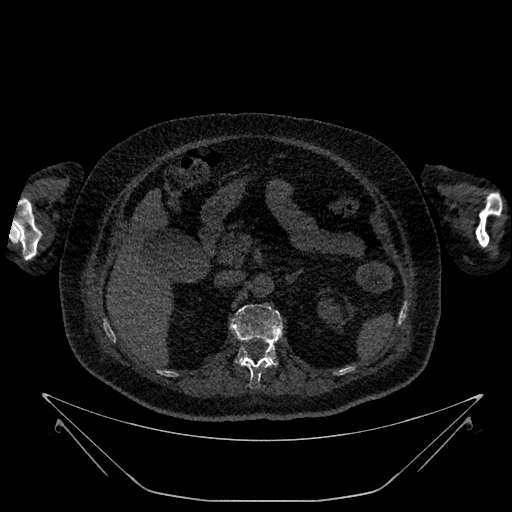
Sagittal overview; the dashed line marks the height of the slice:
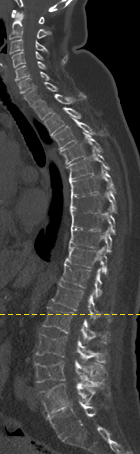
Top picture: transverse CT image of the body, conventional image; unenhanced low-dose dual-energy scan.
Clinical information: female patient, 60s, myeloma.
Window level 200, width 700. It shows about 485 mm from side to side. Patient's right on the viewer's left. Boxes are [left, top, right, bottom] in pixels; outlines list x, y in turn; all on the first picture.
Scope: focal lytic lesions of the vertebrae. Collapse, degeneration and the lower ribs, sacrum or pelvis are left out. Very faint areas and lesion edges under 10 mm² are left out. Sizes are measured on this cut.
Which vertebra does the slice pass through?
Levels in the slice: T12 and L1.
The vertebra's cross-section is at [230, 305, 282, 365].
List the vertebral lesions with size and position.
No lytic lesion was outlined on this cut.